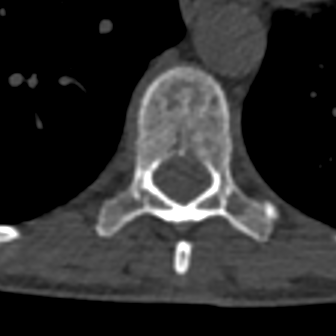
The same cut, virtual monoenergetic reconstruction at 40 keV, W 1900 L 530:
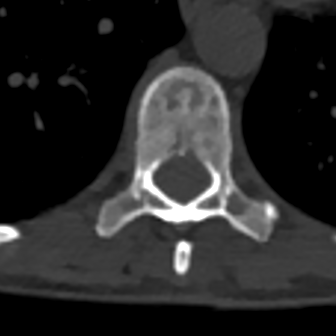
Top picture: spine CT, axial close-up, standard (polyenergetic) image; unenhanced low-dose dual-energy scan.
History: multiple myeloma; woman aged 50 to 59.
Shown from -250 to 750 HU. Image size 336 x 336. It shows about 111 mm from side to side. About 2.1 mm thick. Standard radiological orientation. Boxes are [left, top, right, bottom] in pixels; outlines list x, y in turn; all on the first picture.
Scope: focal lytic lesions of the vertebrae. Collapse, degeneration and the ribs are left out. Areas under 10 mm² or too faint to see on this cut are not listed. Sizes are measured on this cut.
Region: thoracic spine.
The slice cuts parts of T9 and T10.
The vertebra's cross-section is at [96, 67, 273, 241].
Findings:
| Finding | Size | Location |
|---|---|---|
| focal lytic lesion | 9 mm | [182, 82, 202, 106] |
| focal lytic lesion | 7 mm | [227, 195, 243, 214] |